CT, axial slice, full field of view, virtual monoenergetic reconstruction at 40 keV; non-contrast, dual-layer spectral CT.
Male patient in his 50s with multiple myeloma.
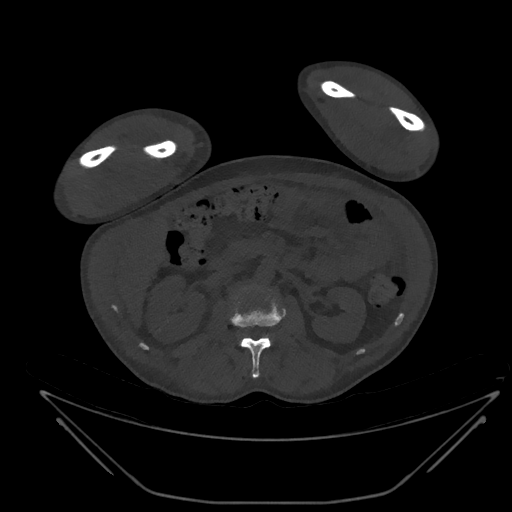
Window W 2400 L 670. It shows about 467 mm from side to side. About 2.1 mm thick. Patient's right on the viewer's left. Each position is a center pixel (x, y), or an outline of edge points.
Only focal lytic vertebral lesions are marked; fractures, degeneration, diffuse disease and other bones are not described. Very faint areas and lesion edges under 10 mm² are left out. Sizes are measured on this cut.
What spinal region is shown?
Region: lumbar spine.
Level: L2.
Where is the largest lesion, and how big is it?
No focal lytic lesion is marked on this image.